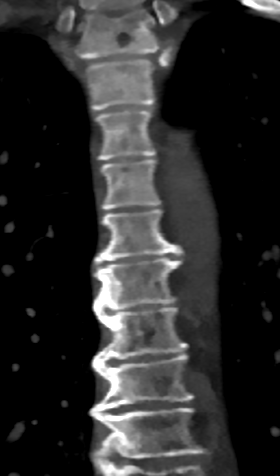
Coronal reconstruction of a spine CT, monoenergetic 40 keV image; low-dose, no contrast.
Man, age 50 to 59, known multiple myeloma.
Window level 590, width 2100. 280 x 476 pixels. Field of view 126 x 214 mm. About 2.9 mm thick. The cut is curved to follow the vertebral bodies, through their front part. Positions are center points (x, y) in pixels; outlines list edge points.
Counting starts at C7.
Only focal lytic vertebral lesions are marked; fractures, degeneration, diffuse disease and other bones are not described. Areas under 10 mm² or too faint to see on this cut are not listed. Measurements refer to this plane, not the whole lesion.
Levels shown: C7 to T10.
Findings:
| Label | Size on this cut | Position |
|---|---|---|
| focal osteolytic lesion | 7 mm | center (123, 40) |
| focal osteolytic lesion | 5 mm | center (124, 143) |
| focal osteolytic lesion | 7 mm | center (129, 243) |
| focal osteolytic lesion | 5 mm | center (145, 277) |
| focal osteolytic lesion | 12 mm | center (147, 332) |
| focal osteolytic lesion | 4 mm | center (158, 315) |
| focal osteolytic lesion | 10 mm | center (163, 385) |
| focal osteolytic lesion | 16 mm | center (160, 422) |
| focal osteolytic lesion | 11 mm | center (172, 445) |